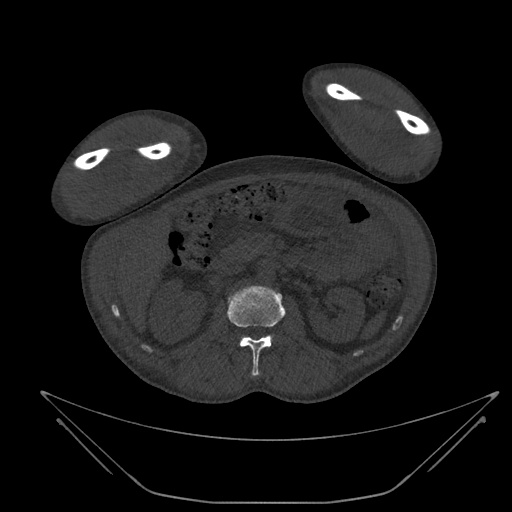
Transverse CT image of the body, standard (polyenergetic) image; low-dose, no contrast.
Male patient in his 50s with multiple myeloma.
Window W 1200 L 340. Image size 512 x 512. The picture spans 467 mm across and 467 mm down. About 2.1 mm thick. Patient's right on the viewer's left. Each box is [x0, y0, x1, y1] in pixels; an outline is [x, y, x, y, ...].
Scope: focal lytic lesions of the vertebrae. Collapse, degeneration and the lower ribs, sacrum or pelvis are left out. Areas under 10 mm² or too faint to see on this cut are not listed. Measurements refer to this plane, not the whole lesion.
The slice lies in the lumbar spine.
The slice passes through L2.
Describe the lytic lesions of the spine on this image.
No lytic lesion was outlined on this cut.